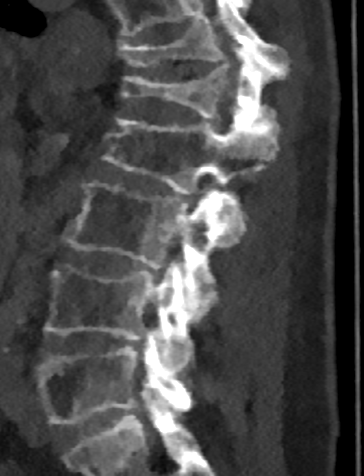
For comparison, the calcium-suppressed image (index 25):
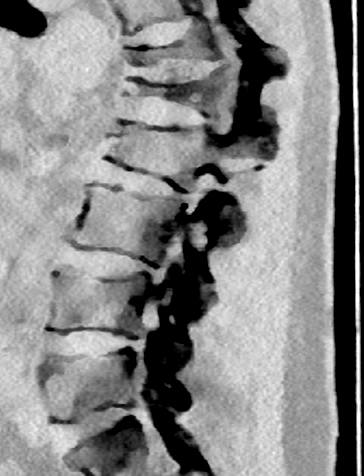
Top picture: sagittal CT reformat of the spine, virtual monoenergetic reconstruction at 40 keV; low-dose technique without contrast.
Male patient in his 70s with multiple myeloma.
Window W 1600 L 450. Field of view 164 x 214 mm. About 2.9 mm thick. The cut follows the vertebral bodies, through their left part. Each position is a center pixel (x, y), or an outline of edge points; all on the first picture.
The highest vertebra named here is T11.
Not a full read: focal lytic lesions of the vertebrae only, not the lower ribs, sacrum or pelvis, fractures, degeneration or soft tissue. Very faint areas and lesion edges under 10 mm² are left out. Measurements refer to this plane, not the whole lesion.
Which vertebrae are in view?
Levels shown: T11 to L5.
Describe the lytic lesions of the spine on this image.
- Partly shown focal lytic lesion, at center (145, 11).
- 7 by 4 mm focal lytic lesion, at center (132, 89).
- 5 by 3 mm focal lytic lesion, at center (194, 97).
- 32 by 19 mm focal lytic lesion, in 2 parts (size of the first), outline (162, 133) (166, 133) (169, 137) (181, 137) (184, 141) (187, 141) (191, 134) (198, 134) (202, 138) (200, 147) (204, 154) (204, 161) (193, 166) (186, 159) (181, 158) (178, 161) (178, 171) (170, 174) (166, 171) (153, 170) (149, 166) (138, 166) (143, 163) (143, 158) (149, 157) (155, 151) (158, 142) (156, 134) and outline (128, 135) (132, 136) (135, 140) (133, 156) (130, 161) (125, 157) (125, 153) (116, 146) (116, 143) (111, 140).
- 36 by 21 mm focal lytic lesion, outline (119, 198) (126, 202) (150, 205) (149, 213) (135, 213) (133, 215) (135, 218) (126, 223) (132, 228) (142, 229) (136, 231) (131, 237) (136, 243) (134, 245) (104, 245) (97, 242) (80, 242) (91, 238) (92, 232) (103, 230) (96, 227) (92, 223) (95, 220) (91, 218) (109, 216) (111, 212) (116, 211).
- 25 by 16 mm focal lytic lesion, at center (65, 391).